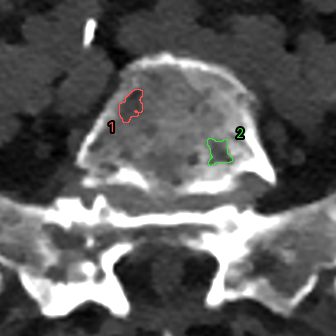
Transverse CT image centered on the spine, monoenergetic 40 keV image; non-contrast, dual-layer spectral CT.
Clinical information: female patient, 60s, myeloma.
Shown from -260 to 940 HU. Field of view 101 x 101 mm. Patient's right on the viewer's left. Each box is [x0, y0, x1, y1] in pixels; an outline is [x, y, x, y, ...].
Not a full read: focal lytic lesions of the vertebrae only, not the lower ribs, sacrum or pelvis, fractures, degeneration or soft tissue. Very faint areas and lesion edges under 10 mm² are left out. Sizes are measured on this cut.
Lumbar spine.
Level: L5.
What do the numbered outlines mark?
1. Focal lytic lesion, 10 x 6 mm, at [120, 90, 141, 121].
2. Focal lytic lesion, 9 x 7 mm, at [208, 139, 231, 164].